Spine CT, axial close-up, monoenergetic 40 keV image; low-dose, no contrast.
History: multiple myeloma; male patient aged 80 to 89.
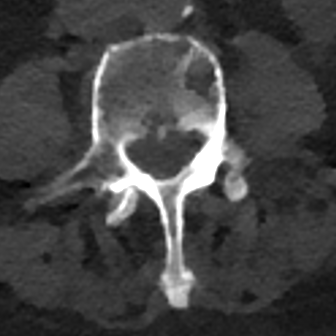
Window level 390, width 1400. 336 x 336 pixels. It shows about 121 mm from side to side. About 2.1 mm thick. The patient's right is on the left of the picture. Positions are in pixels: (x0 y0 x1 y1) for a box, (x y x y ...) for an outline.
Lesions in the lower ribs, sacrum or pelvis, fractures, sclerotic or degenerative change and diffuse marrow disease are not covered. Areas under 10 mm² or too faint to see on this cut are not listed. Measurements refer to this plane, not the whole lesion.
Region: lumbar spine.
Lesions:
1.5 x 1.0 cm focal osteolytic lesion, at (185 63 213 104).
Summary: one focal osteolytic lesion.